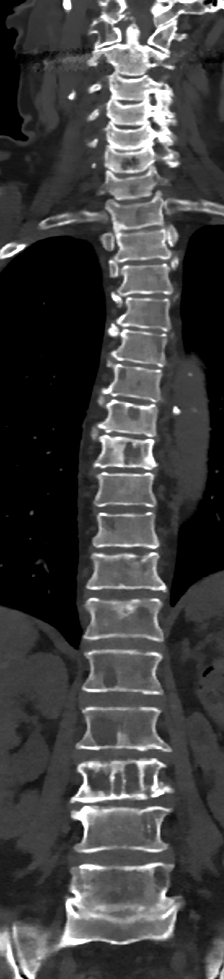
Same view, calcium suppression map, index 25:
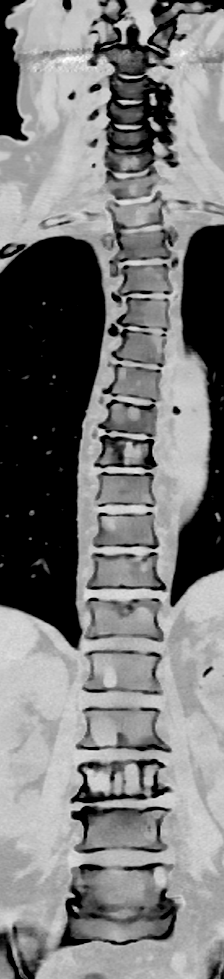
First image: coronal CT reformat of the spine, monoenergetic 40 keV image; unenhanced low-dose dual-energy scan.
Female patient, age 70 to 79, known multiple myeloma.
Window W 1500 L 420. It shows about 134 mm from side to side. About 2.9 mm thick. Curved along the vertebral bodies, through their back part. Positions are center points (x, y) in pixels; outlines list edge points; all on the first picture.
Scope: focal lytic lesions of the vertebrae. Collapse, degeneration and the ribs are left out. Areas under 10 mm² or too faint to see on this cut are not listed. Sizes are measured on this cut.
Levels shown: C1 to L5.
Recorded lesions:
12 x 10 mm osteolytic lesion, at center (102, 32).
11 x 7 mm osteolytic lesion, at center (128, 163).
7 x 5 mm osteolytic lesion, at center (121, 373).
9 x 7 mm osteolytic lesion, at center (133, 414).
13 x 11 mm osteolytic lesion, at center (132, 453).
6 x 4 mm osteolytic lesion, at center (110, 523).
10 x 7 mm osteolytic lesion, at center (143, 612).
12 x 9 mm osteolytic lesion, at center (110, 676).
21 x 18 mm osteolytic lesion, at center (104, 730).
18 x 8 mm osteolytic lesion, in 4 parts (size of the first), center (131, 778), center (98, 780), center (148, 775) and center (117, 783).
12 x 8 mm osteolytic lesion, at center (161, 876).